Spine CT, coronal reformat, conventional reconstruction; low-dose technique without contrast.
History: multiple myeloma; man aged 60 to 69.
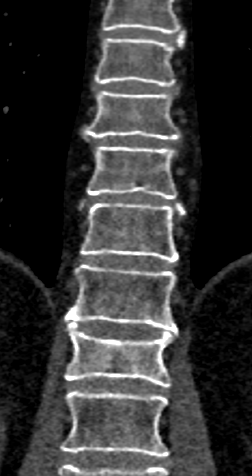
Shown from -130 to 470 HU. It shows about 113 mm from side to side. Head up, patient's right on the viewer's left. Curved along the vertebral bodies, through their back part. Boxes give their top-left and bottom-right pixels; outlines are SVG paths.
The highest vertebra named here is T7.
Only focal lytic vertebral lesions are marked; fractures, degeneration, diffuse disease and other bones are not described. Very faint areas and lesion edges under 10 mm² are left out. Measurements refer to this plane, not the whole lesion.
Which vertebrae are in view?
Levels shown: T7 to L3.
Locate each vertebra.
T7: x1=101 y1=0 x2=178 y2=32; T8: x1=95 y1=39 x2=173 y2=84; T9: x1=86 y1=93 x2=179 y2=138; T10: x1=86 y1=147 x2=175 y2=198; T11: x1=82 y1=203 x2=177 y2=261; T12: x1=66 y1=265 x2=175 y2=330; L1: x1=65 y1=324 x2=171 y2=386; L2: x1=62 y1=393 x2=167 y2=456; L3: x1=58 y1=465 x2=167 y2=475
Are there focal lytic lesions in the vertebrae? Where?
- Focal osteolytic lesion, partly visible, at x1=114 y1=0 x2=125 y2=6.
- Focal osteolytic lesion, 11 x 7 mm, at x1=84 y1=271 x2=98 y2=294.
- Focal osteolytic lesion, 11 x 8 mm, at x1=107 y1=351 x2=128 y2=372.
- Focal osteolytic lesion, 12 x 8 mm, at x1=77 y1=408 x2=96 y2=431.
- Focal osteolytic lesion, 8 x 4 mm, at x1=136 y1=416 x2=152 y2=425.